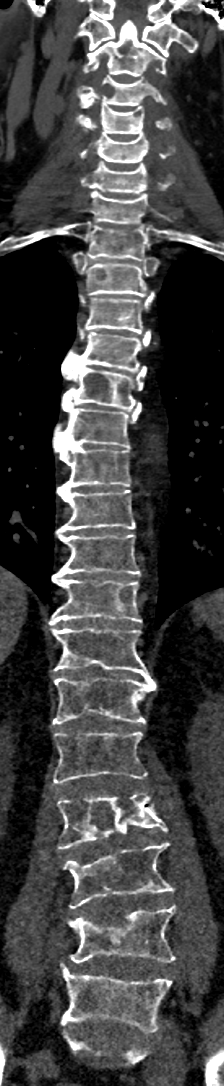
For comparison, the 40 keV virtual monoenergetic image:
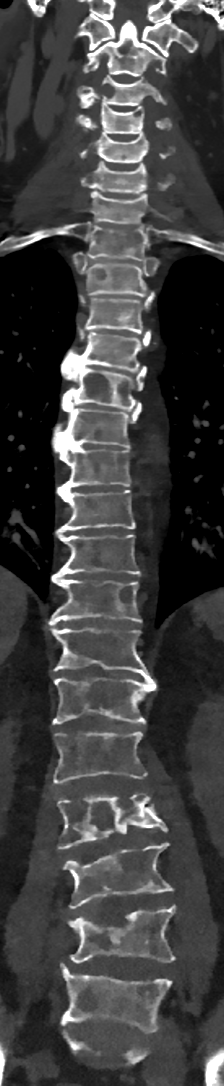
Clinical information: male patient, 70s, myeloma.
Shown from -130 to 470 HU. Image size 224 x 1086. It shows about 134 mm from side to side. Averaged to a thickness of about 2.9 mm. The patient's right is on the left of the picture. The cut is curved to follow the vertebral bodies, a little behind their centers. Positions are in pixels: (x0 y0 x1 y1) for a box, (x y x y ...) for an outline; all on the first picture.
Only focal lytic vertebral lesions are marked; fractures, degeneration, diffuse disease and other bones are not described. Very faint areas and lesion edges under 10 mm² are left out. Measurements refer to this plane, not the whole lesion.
First image: coronal CT reformat of the spine, conventional reconstruction; low-dose technique without contrast.
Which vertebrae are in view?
The image shows C1 to L5.
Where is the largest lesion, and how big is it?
Focal osteolytic lesion, 22 by 12 mm, outline (147 850 153 850 153 852 151 852 148 855 148 857 142 862 143 869 128 869 124 871 119 859 121 854); about 20 HU inside.
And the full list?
Focal osteolytic lesion, 10 by 8 mm, at (99 84 114 97); about 50 HU inside.
Focal osteolytic lesion, 5 by 3 mm, at (135 111 142 116).
Focal osteolytic lesion, 7 by 3 mm, at (98 199 108 204).
Focal osteolytic lesion, 7 by 5 mm, at (98 270 106 279).
Focal osteolytic lesion, 19 by 15 mm, outline (89 374 100 374 106 379 109 385 109 397 107 400 103 400 103 397 101 395 92 397 87 394 84 380); about 50 HU inside.
Focal osteolytic lesion, 9 by 6 mm, at (119 382 128 396).
Focal osteolytic lesion, 4 by 3 mm, at (95 430 100 436).
Focal osteolytic lesion, 7 by 4 mm, at (86 497 96 507).
Focal osteolytic lesion, 13 by 7 mm, at (119 506 131 525); about 50 HU inside.
Focal osteolytic lesion, 5 by 3 mm, at (76 543 82 549).
Focal osteolytic lesion, 10 by 6 mm, at (91 551 101 566); about 50 HU inside.
Focal osteolytic lesion, 11 by 8 mm, at (119 587 132 602); about 60 HU inside.
Focal osteolytic lesion, 15 by 12 mm, outline (93 688 98 689 99 692 104 692 106 694 105 697 109 699 109 706 104 707 101 703 98 705 97 708 91 707 91 702 88 698 88 693); about 20 HU inside.
Focal osteolytic lesion, 4 by 3 mm, at (70 746 76 750).
Focal osteolytic lesion, 15 by 13 mm, seen as 2 separate areas, of which the first was measured, outline (80 800 82 800 88 805 85 808 85 814 82 816 82 819 80 821 70 822 69 817 65 811 65 804 69 804 73 801 78 802) and (68 827 80 841); about 40 HU inside.
Focal osteolytic lesion, 18 by 14 mm, seen as 2 separate areas, of which the first was measured, outline (99 802 106 802 113 813 112 828 107 827 103 830 99 830 95 824 91 823 91 812 93 806) and (119 797 135 818); about 50 HU inside.
Focal osteolytic lesion, 5 by 3 mm, at (137 795 143 800).
Focal osteolytic lesion, 22 by 12 mm, outline (147 850 153 850 153 852 151 852 148 855 148 857 142 862 143 869 128 869 124 871 119 859 121 854); about 20 HU inside.
Focal osteolytic lesion, 15 by 10 mm, at (88 932 111 950); about 40 HU inside.
Focal osteolytic lesion, 8 by 6 mm, at (150 922 160 934).
Focal osteolytic lesion, 14 by 11 mm, outline (87 988 91 991 96 1000 96 1007 92 1010 82 1010 78 1007 78 995); about 40 HU inside.
Focal osteolytic lesion, 12 by 8 mm, at (137 984 155 997); about 50 HU inside.